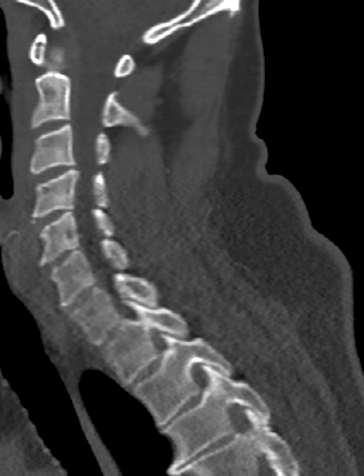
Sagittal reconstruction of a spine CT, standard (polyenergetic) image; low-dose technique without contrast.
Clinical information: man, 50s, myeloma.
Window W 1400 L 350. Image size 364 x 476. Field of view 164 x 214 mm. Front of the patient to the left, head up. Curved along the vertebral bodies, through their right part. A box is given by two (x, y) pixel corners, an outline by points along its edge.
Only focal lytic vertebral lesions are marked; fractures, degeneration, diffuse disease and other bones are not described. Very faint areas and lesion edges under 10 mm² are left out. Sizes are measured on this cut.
Vertebrae in view: C1 to T4.
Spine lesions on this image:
No focal lytic lesion is marked on this image.